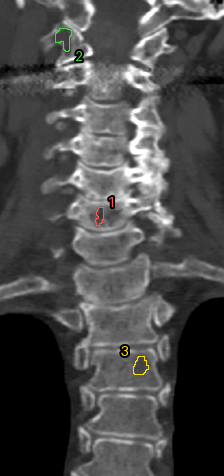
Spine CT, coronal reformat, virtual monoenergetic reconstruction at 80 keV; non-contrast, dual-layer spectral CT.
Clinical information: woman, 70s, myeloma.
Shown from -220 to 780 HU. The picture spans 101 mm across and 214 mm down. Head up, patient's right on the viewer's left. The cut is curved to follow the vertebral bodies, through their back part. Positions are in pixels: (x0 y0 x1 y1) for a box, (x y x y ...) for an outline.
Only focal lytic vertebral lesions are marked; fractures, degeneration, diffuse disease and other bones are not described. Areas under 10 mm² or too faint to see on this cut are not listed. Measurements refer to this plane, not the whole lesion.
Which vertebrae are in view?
Levels shown: C1 to T5.
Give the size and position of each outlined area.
1. 8 x 3 mm focal lytic lesion, at (96 208 102 224).
2. 10 x 6 mm focal lytic lesion, at (56 29 70 50).
3. 8 x 6 mm focal lytic lesion, at (134 357 147 373).